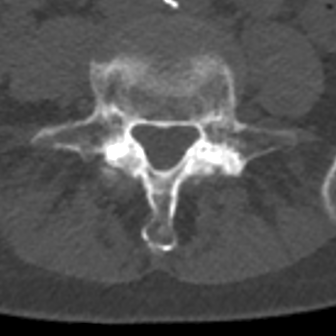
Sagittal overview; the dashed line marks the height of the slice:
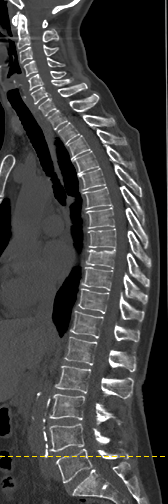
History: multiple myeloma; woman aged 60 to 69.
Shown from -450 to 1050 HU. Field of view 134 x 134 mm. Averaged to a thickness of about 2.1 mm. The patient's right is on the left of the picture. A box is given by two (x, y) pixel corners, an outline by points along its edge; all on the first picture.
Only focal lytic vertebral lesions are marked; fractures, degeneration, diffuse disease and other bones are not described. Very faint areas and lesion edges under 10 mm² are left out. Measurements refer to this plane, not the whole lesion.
Top picture: spine CT, axial close-up, conventional reconstruction; low-dose technique without contrast.
Level: L5.
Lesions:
| Label | Size on this cut | Position |
|---|---|---|
| focal osteolytic lesion | 7 by 4 mm | (105, 84)-(116, 100) |
| focal osteolytic lesion | 17 by 9 mm, mean about 80 HU | outline (169, 99) (174, 99) (186, 114) (187, 116) (183, 120) (177, 120) (171, 115) (161, 118) (146, 116) (164, 106) |